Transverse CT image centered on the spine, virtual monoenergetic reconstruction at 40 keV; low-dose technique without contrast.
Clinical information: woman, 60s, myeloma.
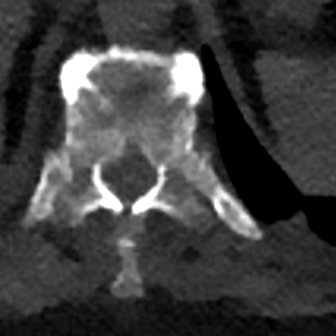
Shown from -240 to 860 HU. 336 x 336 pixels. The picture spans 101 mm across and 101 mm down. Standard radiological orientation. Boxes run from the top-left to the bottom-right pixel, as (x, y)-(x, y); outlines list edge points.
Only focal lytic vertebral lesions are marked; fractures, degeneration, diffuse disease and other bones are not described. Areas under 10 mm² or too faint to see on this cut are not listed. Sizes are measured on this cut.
The slice lies in the thoracic spine.
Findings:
[{"label": "focal lytic lesion", "size": "9 mm", "location": "(74, 168)-(90, 194)"},
{"label": "focal lytic lesion", "size": "5 mm", "location": "(167, 175)-(179, 192)"}]